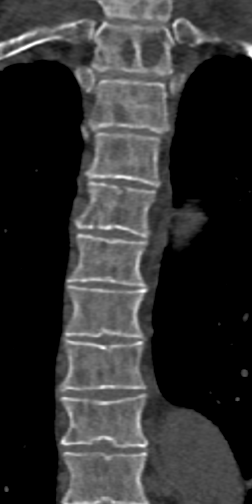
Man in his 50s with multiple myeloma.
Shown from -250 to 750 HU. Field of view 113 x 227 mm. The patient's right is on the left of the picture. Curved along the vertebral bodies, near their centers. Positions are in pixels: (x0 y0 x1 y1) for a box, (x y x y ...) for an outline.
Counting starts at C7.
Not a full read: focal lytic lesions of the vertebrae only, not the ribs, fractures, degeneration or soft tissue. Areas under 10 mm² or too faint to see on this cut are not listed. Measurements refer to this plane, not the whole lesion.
Coronal CT reformat of the spine, standard (polyenergetic) image; non-contrast, dual-layer spectral CT.
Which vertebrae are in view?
Levels shown: C7 to T9.
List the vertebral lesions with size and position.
18 x 10 mm focal lytic lesion, in 2 parts (size of the first), (141 30 164 66) and (121 40 134 62).
7 x 4 mm focal lytic lesion, at (92 106 102 118).
8 x 6 mm focal lytic lesion, at (113 105 126 120).
8 x 6 mm focal lytic lesion, at (109 141 123 156).
19 x 5 mm focal lytic lesion, in 3 parts (size of the first), (84 187 106 224), (111 206 126 224) and (119 194 125 203).
6 x 3 mm focal lytic lesion, at (76 370 83 383).